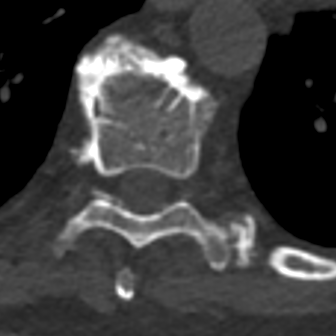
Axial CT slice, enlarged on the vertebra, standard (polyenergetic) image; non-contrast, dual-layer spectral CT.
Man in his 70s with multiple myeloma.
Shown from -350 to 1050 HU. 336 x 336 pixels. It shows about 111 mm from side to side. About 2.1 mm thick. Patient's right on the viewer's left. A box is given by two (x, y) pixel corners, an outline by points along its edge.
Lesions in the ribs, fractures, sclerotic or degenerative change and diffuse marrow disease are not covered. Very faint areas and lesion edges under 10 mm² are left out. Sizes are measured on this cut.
The slice lies in the thoracic spine.
Vertebra: (56, 43)-(232, 267).
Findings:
| Finding | Size | Location |
|---|---|---|
| focal osteolytic lesion | 17 x 6 mm, about 40 HU inside | outline (143, 82) (164, 82) (165, 85) (155, 98) (144, 93) (137, 93) (126, 101) (116, 100) (119, 94) (126, 93) |